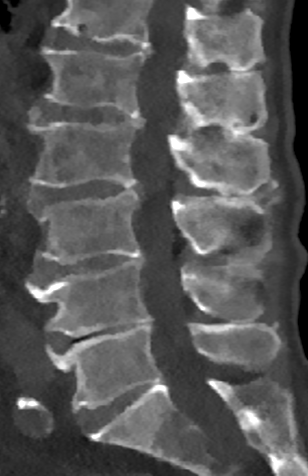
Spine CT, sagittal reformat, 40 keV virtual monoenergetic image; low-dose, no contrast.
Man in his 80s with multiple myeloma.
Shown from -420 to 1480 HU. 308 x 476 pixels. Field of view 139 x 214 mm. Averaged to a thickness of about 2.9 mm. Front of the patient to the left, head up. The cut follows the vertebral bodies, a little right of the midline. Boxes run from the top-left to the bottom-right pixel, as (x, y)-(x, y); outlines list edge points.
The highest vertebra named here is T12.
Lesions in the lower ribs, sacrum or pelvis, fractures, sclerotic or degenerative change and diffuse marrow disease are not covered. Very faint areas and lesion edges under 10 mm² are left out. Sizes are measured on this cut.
Vertebrae in view: T12 to L5.
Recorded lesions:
No focal lytic lesion is marked on this image.